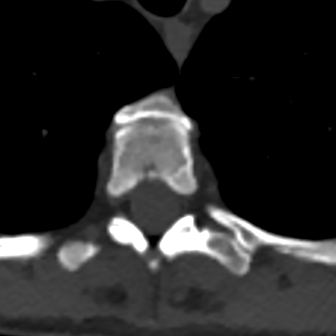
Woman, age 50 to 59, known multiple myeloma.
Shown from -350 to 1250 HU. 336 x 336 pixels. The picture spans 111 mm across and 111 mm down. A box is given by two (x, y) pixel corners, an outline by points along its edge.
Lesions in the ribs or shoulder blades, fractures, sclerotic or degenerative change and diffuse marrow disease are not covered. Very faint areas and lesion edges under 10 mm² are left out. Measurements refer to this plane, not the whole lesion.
Transverse CT image centered on the spine, monoenergetic 40 keV image; low-dose, no contrast.
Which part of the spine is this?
Region: thoracic spine.
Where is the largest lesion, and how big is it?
No focal lytic lesion is marked on this image.